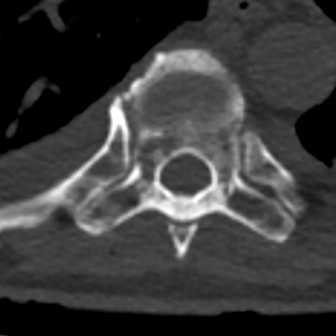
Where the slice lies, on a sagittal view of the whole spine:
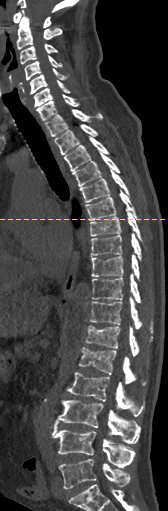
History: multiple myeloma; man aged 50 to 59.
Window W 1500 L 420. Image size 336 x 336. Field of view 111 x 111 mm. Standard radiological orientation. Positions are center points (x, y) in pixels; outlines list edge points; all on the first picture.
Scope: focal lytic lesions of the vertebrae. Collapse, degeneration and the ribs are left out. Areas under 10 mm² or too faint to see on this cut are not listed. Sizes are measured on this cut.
Top picture: spine CT, axial close-up, conventional image; low-dose, no contrast.
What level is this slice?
Levels in the slice: T6 and T7.
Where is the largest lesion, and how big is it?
Focal osteolytic lesion, 1.6 x 0.9 cm, outline (161, 139) (172, 139) (176, 145) (167, 151) (158, 147) (148, 154) (148, 157) (153, 160) (153, 177) (144, 178) (140, 148) (146, 142) (158, 144); mean about 70 HU.
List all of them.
Focal osteolytic lesion, 1.6 x 0.9 cm, outline (161, 139) (172, 139) (176, 145) (167, 151) (158, 147) (148, 154) (148, 157) (153, 160) (153, 177) (144, 178) (140, 148) (146, 142) (158, 144); mean about 70 HU.
Focal osteolytic lesion, 0.7 x 0.3 cm, at center (223, 140).